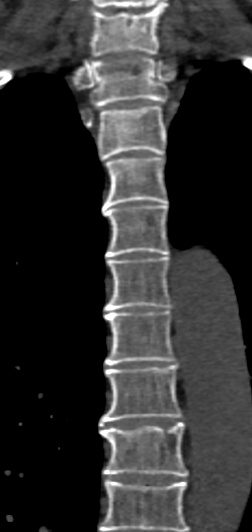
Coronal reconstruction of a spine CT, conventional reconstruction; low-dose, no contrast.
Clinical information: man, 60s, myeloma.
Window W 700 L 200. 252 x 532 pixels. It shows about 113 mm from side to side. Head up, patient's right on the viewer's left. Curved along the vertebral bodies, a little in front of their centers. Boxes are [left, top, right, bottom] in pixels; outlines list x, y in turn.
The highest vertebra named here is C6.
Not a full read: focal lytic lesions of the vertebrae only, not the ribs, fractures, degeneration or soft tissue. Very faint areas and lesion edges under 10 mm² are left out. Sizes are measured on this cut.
Levels shown: C6 to T9.
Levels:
C6: [92, 0, 158, 6]
C7: [91, 3, 166, 55]
T1: [92, 57, 167, 106]
T2: [98, 106, 166, 158]
T3: [105, 158, 167, 206]
T4: [105, 206, 168, 256]
T5: [107, 257, 170, 309]
T6: [105, 312, 174, 363]
T7: [102, 366, 181, 421]
T8: [101, 424, 187, 476]
T9: [100, 481, 188, 531]
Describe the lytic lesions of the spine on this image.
| Finding | Size | Location |
|---|---|---|
| focal osteolytic lesion | 1.8 x 0.6 cm | [101, 62, 140, 74] |
| focal osteolytic lesion | 0.6 x 0.3 cm | [143, 323, 149, 335] |
| focal osteolytic lesion | 1.0 x 0.5 cm | seen as 2 separate areas, of which the first was measured, [165, 432, 175, 453] and [159, 448, 164, 458] |